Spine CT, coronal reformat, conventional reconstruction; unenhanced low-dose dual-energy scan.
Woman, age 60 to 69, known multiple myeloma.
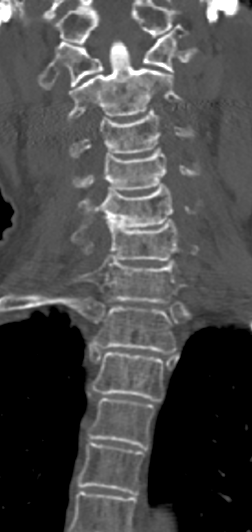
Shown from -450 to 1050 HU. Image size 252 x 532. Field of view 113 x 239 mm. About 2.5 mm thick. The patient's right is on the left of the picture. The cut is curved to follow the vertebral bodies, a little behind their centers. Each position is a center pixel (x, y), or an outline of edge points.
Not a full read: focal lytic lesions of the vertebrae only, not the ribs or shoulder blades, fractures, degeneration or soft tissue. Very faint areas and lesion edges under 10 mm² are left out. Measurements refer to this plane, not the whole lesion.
Vertebrae in view: C1 to T5.
Recorded lesions:
[{"label": "focal lytic lesion", "size": "0.7 x 0.6 cm", "location": "center (143, 128)"},
{"label": "focal lytic lesion", "size": "0.8 x 0.6 cm", "location": "center (155, 205)"},
{"label": "focal lytic lesion", "size": "1.4 x 0.4 cm", "location": "center (93, 465)"}]